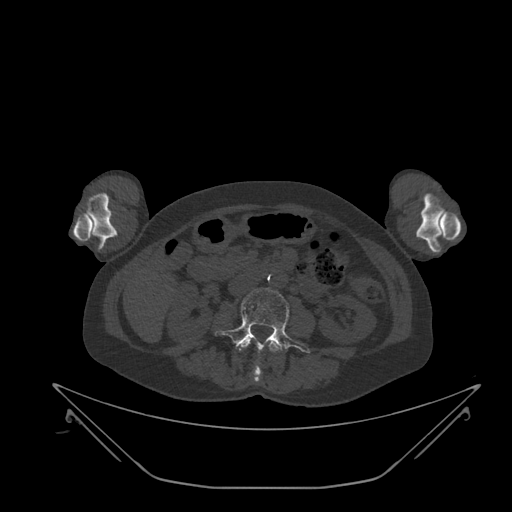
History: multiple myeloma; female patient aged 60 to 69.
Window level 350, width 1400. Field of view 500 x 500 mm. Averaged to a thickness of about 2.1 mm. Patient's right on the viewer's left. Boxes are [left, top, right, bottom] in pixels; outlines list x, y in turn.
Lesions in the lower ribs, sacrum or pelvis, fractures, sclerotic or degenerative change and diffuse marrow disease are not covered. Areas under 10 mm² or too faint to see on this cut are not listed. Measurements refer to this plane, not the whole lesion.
Transverse CT image of the body, conventional image; unenhanced low-dose dual-energy scan.
Region: lumbar spine.
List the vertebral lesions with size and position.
15 x 7 mm focal osteolytic lesion, seen as 3 separate areas, of which the first was measured, [243, 300, 250, 314], [252, 303, 256, 310] and [250, 317, 253, 320]. Focal osteolytic lesion, 13 x 10 mm, at [259, 313, 270, 324].
In all, two focal osteolytic lesions on this image.